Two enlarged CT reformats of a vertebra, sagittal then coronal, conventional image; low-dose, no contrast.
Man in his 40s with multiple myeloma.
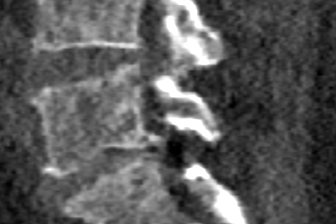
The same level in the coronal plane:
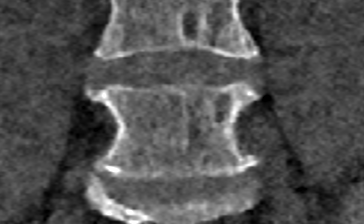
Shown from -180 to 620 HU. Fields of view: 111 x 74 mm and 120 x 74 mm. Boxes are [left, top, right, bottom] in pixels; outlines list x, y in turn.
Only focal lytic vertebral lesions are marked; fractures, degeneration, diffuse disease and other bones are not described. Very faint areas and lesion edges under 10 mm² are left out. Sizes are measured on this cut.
Lumbar spine.
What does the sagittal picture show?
Focal lytic lesion, partly visible, at [56, 0, 65, 13]. Focal lytic lesion, 1.0 x 0.6 cm, outline [82, 92, 87, 93, 97, 104, 88, 120, 82, 120, 78, 114, 78, 100]; attenuation near 60 HU. 0.5 x 0.3 cm focal lytic lesion, at [120, 119, 133, 131].
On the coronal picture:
0.9 x 0.4 cm focal lytic lesion, outline [186, 12, 196, 12, 196, 35, 192, 38, 188, 37, 183, 30, 183, 16]. Focal lytic lesion, partly visible, outline [224, 0, 229, 0, 227, 15, 223, 20, 223, 26, 217, 31, 215, 44, 211, 45, 209, 37, 212, 28, 209, 15, 212, 9, 209, 5]; attenuation near 60 HU. 1.5 x 0.3 cm focal lytic lesion, seen as 2 separate areas, of which the first was measured, outline [198, 98, 199, 106, 193, 113, 199, 118, 197, 125, 199, 137, 196, 141, 189, 141, 189, 125, 194, 122, 189, 114, 189, 107] and outline [221, 94, 229, 97, 229, 106, 222, 120, 216, 121, 215, 100].